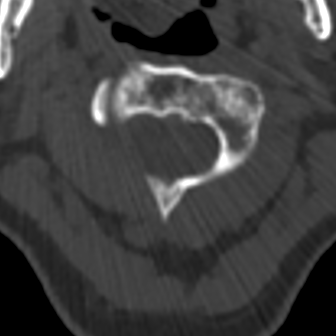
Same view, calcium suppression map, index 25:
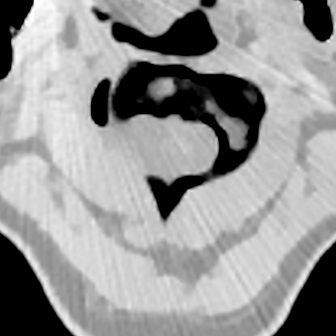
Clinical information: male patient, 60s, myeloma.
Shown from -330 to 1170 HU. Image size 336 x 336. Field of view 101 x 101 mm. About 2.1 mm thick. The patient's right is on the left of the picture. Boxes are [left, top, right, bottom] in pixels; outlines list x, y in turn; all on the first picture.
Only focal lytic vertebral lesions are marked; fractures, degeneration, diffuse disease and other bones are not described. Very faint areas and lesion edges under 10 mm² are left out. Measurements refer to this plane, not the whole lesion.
Top picture: spine CT, axial close-up, conventional reconstruction; low-dose technique without contrast.
The slice cuts parts of C1 and C2.
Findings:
8 by 6 mm focal lytic lesion, at [151, 78, 176, 98]. 8 by 3 mm focal lytic lesion, at [219, 117, 241, 137].
Summary: two focal lytic lesions.